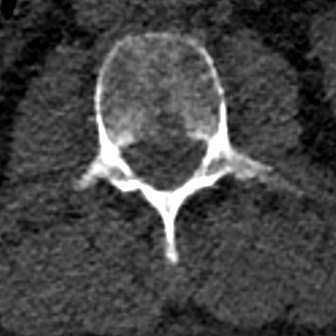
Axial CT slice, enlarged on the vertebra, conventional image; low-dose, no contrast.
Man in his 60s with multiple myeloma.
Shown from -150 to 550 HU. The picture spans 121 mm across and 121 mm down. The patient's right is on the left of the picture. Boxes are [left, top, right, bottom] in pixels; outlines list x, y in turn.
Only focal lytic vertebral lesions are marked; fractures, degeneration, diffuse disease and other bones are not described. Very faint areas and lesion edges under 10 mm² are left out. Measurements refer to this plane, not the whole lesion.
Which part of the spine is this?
Lumbar spine.
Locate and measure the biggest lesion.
18 x 10 mm lytic lesion, outline [160, 88, 169, 92, 169, 99, 164, 108, 168, 112, 177, 113, 183, 122, 182, 130, 172, 130, 167, 136, 159, 132, 161, 126, 156, 120, 157, 115, 162, 110, 156, 104].
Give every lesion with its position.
18 x 10 mm lytic lesion, outline [160, 88, 169, 92, 169, 99, 164, 108, 168, 112, 177, 113, 183, 122, 182, 130, 172, 130, 167, 136, 159, 132, 161, 126, 156, 120, 157, 115, 162, 110, 156, 104].
9 x 7 mm lytic lesion, at [177, 47, 199, 71].